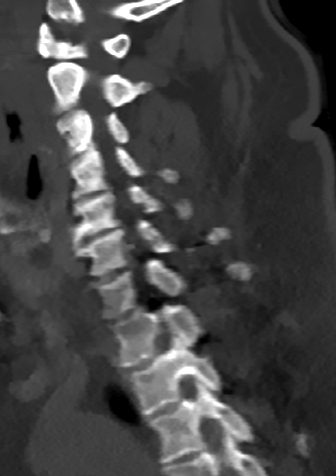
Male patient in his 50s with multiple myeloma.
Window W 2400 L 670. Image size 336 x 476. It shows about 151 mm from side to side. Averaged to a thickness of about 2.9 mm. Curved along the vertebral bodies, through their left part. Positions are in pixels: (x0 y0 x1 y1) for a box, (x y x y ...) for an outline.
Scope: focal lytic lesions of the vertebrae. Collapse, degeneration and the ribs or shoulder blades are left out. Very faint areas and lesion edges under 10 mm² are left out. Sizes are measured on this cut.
Sagittal reconstruction of a spine CT, monoenergetic 40 keV image; unenhanced low-dose dual-energy scan.
The image shows C1 to T4.
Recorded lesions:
| Label | Size on this cut | Position |
|---|---|---|
| osteolytic lesion | partly visible | (200 463 210 475) |